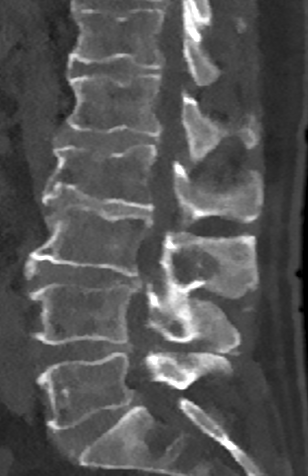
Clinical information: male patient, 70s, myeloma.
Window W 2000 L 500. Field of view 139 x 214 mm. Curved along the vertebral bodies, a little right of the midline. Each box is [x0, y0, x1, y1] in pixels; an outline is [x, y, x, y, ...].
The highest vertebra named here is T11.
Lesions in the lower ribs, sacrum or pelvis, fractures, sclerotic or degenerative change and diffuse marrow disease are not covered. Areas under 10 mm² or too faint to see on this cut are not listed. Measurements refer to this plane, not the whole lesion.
Sagittal reconstruction of a spine CT, monoenergetic 40 keV image; unenhanced low-dose dual-energy scan.
The image shows T11 to L5.
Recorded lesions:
Focal osteolytic lesion, 10 by 5 mm, at [81, 102, 91, 123]. 7 by 6 mm focal osteolytic lesion, at [59, 169, 73, 182]. Focal osteolytic lesion, 14 by 8 mm, at [173, 254, 191, 283]. 6 by 3 mm focal osteolytic lesion, at [54, 325, 65, 332].
In all, four focal osteolytic lesions on this image. The largest measures 14 by 8 mm.